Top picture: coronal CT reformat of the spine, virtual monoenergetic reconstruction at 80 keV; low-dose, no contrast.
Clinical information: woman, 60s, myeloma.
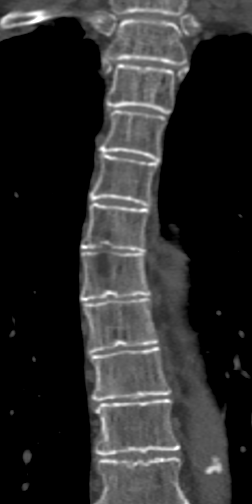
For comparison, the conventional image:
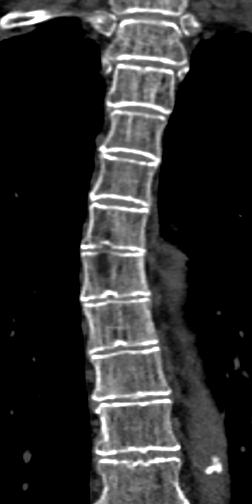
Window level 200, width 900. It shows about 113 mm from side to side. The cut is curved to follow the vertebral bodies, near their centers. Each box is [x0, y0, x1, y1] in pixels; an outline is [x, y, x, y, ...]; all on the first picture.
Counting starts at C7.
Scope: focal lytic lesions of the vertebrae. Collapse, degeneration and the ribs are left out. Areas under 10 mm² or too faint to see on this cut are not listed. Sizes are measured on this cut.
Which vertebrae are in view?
Vertebrae in view: C7 to T10.
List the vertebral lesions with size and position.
- Lytic lesion, 5 x 4 mm, at [112, 91, 121, 100].
- Lytic lesion, 13 x 5 mm, at [157, 75, 169, 103].
- Lytic lesion, 15 x 6 mm, at [96, 163, 111, 193].
- Lytic lesion, 9 x 5 mm, at [92, 226, 110, 239].
- Lytic lesion, 13 x 7 mm, outline [102, 253, 108, 256, 108, 265, 110, 268, 108, 270, 109, 281, 105, 281, 95, 268, 96, 257].
- Lytic lesion, 8 x 7 mm, at [100, 309, 117, 325].
- Lytic lesion, partly visible, at [152, 471, 164, 503].